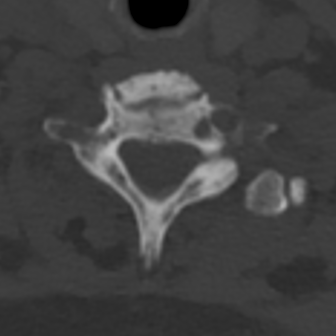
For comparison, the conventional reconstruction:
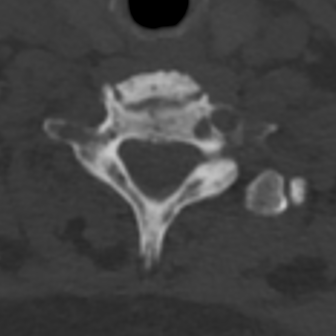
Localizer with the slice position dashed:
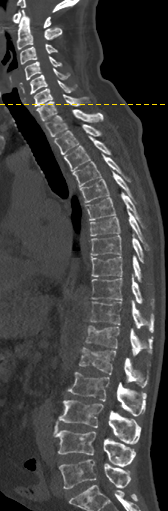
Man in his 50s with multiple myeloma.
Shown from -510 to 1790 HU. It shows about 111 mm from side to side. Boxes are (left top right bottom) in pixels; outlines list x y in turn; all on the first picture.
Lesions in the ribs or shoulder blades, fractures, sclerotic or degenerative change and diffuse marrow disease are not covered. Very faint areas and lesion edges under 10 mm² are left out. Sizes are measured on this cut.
First image: axial CT of the spine, zoomed in, virtual monoenergetic reconstruction at 80 keV; non-contrast, dual-layer spectral CT.
Levels in the slice: C6, C7 and T1.
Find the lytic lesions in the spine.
[{"label": "focal osteolytic lesion", "size": "6 by 5 mm", "location": "(194 120 209 135)"}]